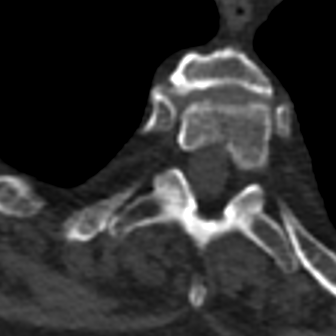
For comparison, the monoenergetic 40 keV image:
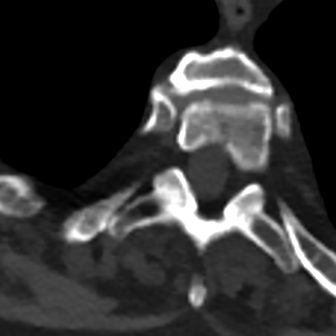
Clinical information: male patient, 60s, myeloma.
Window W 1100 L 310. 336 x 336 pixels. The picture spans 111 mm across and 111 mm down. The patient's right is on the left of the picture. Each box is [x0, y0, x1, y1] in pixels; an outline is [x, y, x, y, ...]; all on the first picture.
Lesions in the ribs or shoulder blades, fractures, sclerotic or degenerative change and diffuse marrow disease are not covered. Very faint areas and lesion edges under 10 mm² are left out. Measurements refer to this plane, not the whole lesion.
Top picture: transverse CT image centered on the spine, conventional image; unenhanced low-dose dual-energy scan.
Thoracic spine.
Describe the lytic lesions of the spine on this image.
- 8 by 5 mm osteolytic lesion, at [135, 202, 158, 216].